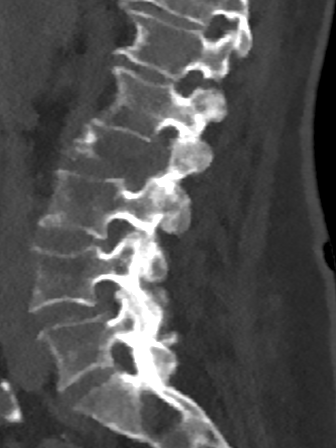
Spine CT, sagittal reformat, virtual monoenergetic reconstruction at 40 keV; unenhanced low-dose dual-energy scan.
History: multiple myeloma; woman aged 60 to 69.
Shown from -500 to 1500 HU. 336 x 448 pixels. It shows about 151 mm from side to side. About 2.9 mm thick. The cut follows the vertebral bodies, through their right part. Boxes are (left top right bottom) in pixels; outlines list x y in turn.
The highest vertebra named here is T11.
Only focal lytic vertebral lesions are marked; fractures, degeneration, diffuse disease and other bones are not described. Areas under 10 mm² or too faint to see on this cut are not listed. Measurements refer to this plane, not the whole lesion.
The image shows T11 to L5.
Spine lesions on this image:
0.9 x 0.6 cm lytic lesion, at (112 106 126 125). Lytic lesion, 2.5 x 2.1 cm, outline (69 177 93 183 109 183 115 189 112 198 117 205 113 209 106 209 98 202 96 196 88 202 84 209 90 210 89 217 92 222 90 225 82 225 76 216 83 218 84 214 79 207 75 207 76 203 72 200 70 195 72 189 67 186).
Summary: two lytic lesions. Largest: 2.5 x 2.1 cm.